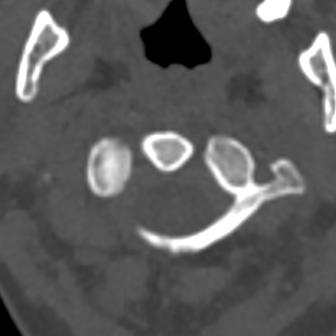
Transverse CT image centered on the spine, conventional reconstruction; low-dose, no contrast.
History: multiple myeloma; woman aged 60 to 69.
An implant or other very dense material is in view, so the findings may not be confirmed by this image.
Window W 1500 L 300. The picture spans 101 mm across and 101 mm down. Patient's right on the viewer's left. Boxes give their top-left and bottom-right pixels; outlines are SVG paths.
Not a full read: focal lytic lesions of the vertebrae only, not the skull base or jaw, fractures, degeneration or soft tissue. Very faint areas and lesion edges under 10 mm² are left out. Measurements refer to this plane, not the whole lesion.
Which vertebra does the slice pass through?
The slice cuts parts of C1 and C2.
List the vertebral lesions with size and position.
No focal lytic lesion is marked on this image.